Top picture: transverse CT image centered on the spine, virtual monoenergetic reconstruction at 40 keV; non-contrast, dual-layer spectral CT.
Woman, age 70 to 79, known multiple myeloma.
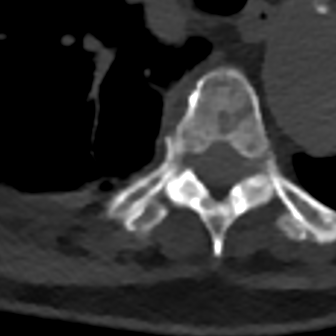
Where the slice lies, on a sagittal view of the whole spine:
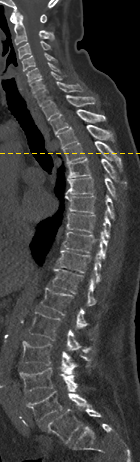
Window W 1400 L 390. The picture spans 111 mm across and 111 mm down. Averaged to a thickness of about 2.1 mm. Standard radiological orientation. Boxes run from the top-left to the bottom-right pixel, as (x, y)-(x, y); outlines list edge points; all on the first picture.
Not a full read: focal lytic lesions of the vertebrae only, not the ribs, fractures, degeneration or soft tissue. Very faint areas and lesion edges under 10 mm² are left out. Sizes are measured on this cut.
Levels in the slice: T4 and T5.
Vertebra: (171, 69)-(269, 255).
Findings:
Lytic lesion, 12 x 7 mm, outline (246, 106) (252, 109) (251, 112) (225, 133) (221, 129) (218, 114) (225, 111) (233, 116) (236, 111).
Summary: one lytic lesion.